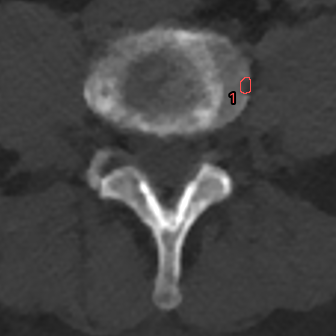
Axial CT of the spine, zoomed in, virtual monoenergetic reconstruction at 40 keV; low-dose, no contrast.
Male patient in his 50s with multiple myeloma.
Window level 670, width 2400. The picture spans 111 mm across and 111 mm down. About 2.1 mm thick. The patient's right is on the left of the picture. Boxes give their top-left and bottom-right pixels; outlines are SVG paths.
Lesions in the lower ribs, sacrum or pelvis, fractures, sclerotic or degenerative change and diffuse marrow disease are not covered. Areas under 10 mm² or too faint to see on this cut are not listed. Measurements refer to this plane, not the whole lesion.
The slice lies in the lumbar spine.
Levels in the slice: L4 and L5.
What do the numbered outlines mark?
1. 5 mm focal lytic lesion, at x1=241 y1=78 x2=249 y2=92.